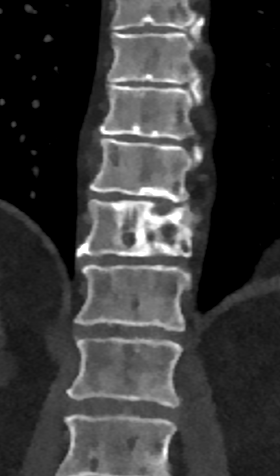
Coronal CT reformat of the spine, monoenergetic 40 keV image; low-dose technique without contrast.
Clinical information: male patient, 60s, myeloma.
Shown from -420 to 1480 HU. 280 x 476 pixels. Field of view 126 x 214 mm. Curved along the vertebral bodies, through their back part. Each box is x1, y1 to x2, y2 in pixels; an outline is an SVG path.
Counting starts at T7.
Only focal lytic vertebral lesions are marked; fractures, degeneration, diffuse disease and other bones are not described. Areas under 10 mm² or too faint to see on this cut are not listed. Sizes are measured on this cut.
Vertebrae in view: T7 to L2.
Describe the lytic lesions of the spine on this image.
6 x 2 mm focal lytic lesion, at x1=177 y1=109 x2=182 y2=121.
13 x 5 mm focal lytic lesion, at x1=123 y1=216 x2=134 y2=244.
7 x 4 mm focal lytic lesion, at x1=164 y1=225 x2=173 y2=239.
6 x 4 mm focal lytic lesion, at x1=90 y1=458 x2=98 y2=471.
7 x 4 mm focal lytic lesion, at x1=127 y1=436 x2=136 y2=450.